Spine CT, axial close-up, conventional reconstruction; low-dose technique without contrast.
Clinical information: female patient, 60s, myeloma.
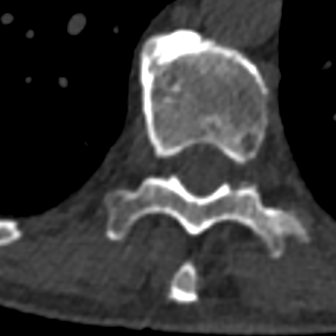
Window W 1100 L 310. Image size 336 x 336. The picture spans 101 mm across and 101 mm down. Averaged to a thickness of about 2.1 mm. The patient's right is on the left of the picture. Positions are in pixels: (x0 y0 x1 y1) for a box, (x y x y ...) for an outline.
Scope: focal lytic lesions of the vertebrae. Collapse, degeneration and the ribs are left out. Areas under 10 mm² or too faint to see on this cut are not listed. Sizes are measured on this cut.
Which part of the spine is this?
Thoracic spine.
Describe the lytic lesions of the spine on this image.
5 x 4 mm focal osteolytic lesion, at (241 133 255 150).